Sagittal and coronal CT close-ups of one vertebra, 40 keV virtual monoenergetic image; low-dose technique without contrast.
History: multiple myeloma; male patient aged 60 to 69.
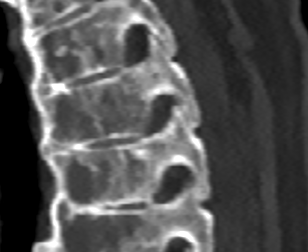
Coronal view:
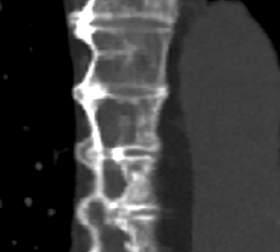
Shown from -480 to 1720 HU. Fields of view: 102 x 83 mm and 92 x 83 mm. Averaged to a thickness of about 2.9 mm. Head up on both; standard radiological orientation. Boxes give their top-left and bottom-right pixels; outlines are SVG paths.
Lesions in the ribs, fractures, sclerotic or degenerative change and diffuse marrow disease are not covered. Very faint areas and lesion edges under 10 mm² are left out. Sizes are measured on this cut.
Thoracic spine.
Centered on T6. Also in view: T4, T5, T7 and T8.
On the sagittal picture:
Osteolytic lesion, 1.6 x 1.1 cm, outline M49 34L52 35L54 56L63 57L69 54L78 57L75 71L59 81L56 80V75L44 65L46 52L44 38Z.
Osteolytic lesion, 0.8 x 0.4 cm, at x1=86 y1=40 x2=102 y2=61.
Osteolytic lesion, 1.8 x 1.1 cm, outline M62 98L69 99L71 107L84 112L93 119V125L96 128L95 137H86L85 130L77 126L78 116L73 117V124L66 137H62L61 130L53 120L56 101Z.
Osteolytic lesion, 1.7 x 1.3 cm, outline M103 160L108 162L107 185L98 189L86 201L75 200L68 188V166L75 161L86 167L91 179L96 181L100 169L99 163Z.
Osteolytic lesion, partly visible, outline M77 217L91 220L138 219L140 224L131 235L121 236L117 240V251H68L62 240V227L66 221L72 222Z.
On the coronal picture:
- Osteolytic lesion, partly visible, at x1=121 y1=0 x2=144 y2=11.
- Osteolytic lesion, 1.0 x 0.8 cm, seen as 2 separate areas, of which the first was measured, outline M116 58L123 64V80L120 82L105 80L95 70V67L100 60L112 61Z and x1=136 y1=55 x2=147 y2=71.
- Osteolytic lesion, 1.6 x 1.1 cm, seen as 2 separate areas, of which the first was measured, outline M108 99H113L118 104H126L128 109L131 105L135 108L131 119L121 114L112 122L117 139L113 145H107L101 138L97 122V113Z and x1=127 y1=125 x2=135 y2=141.
- Osteolytic lesion, 0.9 x 0.6 cm, outline M108 170L119 171L125 183L123 190L116 191L113 196L106 192Z.
- Osteolytic lesion, partly visible, outline M104 225L118 229L129 237L123 243V251H103L100 238Z.
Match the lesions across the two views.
The lesion at x1=68 y1=160 x2=108 y2=201 (sagittal) is the one at x1=106 y1=170 x2=125 y2=196 (coronal): 13 mm front to back, 6 mm side to side, 14 mm tall.